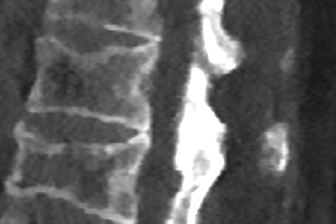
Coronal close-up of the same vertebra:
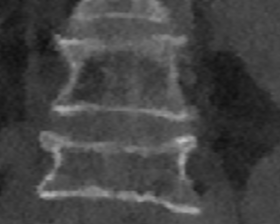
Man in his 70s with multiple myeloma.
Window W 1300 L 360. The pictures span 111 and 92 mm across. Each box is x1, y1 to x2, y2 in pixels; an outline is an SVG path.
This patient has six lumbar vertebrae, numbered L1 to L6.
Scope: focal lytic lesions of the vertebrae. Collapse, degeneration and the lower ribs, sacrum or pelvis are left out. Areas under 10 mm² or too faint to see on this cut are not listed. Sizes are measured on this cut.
Two enlarged CT reformats of a vertebra, sagittal then coronal, 40 keV virtual monoenergetic image; low-dose technique without contrast.
The pictures show the thoracic and lumbar spine.
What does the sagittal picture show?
Focal osteolytic lesion, 21 mm, outline M61 58H66L75 78L83 82L85 89L81 91L79 97L82 100L97 101L96 106L88 107V103L78 106L72 100L69 105H57L60 94L57 90L60 85L45 70L55 68Z.
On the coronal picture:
24 mm focal osteolytic lesion, outline M92 56H108L112 59L116 56H125L130 62L102 68L104 83L108 89L101 92L100 104L82 99L73 102L70 100L73 90L84 85L78 80L84 70V62Z.
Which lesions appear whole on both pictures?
The lesion at x1=45 y1=58 x2=98 y2=107 (sagittal) is the one at x1=70 y1=56 x2=130 y2=104 (coronal): 18 mm front to back, 20 mm side to side, 16 mm tall.